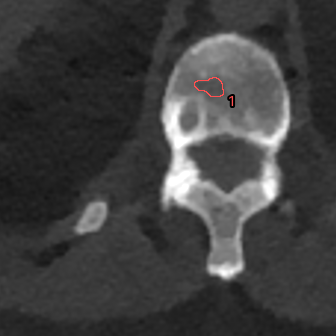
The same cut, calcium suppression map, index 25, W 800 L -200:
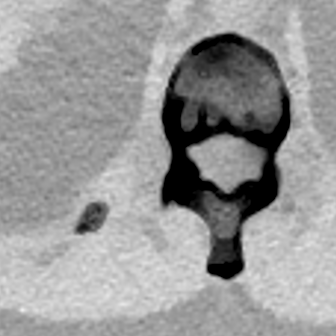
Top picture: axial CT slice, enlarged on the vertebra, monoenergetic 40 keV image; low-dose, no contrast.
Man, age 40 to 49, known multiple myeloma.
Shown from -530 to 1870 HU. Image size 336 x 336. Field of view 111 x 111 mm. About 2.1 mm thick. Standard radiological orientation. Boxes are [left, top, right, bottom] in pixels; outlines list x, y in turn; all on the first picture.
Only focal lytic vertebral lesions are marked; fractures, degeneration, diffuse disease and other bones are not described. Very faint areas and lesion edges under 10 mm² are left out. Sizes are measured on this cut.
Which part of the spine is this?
Thoracic and lumbar spine.
The slice cuts parts of T12 and L1.
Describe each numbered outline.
1. 10 mm focal lytic lesion, at [195, 78, 222, 95].